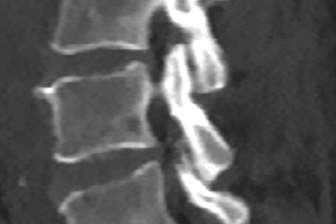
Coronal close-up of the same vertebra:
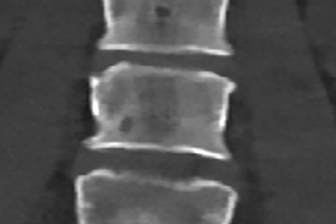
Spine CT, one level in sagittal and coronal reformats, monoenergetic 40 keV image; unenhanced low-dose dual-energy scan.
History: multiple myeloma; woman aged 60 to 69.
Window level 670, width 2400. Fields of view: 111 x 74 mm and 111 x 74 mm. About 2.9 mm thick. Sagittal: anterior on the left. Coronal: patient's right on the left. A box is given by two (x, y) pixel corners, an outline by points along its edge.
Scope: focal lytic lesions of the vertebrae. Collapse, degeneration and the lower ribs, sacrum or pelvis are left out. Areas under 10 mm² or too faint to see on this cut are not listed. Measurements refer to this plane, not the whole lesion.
The pictures show the lumbar spine.
Centered on L4. Neighbors in view: L3 and L5.
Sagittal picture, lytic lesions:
Lytic lesion, 5 x 4 mm, at (126, 117)-(139, 131).
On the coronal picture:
- Lytic lesion, 5 x 4 mm, at (122, 117)-(134, 132).
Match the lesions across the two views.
The lesion at (126, 117)-(139, 131) (sagittal) is the one at (122, 117)-(134, 132) (coronal): 4 mm front to back, 4 mm side to side, 5 mm tall.